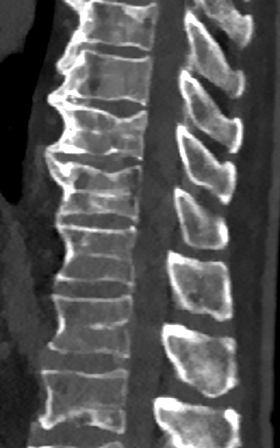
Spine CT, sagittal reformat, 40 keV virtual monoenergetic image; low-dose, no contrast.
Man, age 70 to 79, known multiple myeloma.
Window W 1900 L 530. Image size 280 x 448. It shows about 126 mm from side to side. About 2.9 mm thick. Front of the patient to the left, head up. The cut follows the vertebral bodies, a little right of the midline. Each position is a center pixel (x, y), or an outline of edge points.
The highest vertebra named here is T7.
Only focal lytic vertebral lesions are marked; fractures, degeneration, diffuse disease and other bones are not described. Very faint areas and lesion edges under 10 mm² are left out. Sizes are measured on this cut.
Vertebrae in view: T7 to L3.
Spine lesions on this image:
Focal lytic lesion, 8 mm, at center (101, 10). 5 mm focal lytic lesion, at center (147, 23). 16 mm focal lytic lesion, outline (93, 56) (100, 58) (100, 74) (98, 75) (99, 84) (97, 88) (91, 91) (89, 89) (89, 71) (93, 64) (91, 59). 8 mm focal lytic lesion, at center (81, 180). Focal lytic lesion, 6 mm, at center (60, 387).
Summary: five focal lytic lesions. Largest: 16 mm.